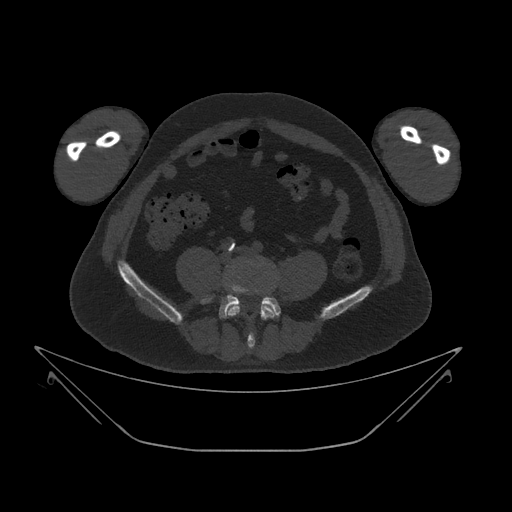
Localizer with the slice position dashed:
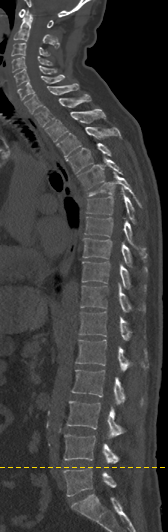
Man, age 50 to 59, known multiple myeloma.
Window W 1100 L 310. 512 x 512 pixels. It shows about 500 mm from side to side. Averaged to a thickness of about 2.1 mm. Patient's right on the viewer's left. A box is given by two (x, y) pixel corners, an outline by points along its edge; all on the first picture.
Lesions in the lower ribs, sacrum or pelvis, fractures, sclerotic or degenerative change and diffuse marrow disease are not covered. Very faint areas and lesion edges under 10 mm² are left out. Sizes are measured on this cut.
First image: transverse CT image of the body, 80 keV virtual monoenergetic image; non-contrast, dual-layer spectral CT.
The slice cuts parts of L4 and L5.
Lesions:
No lytic lesion is recorded on this cut.